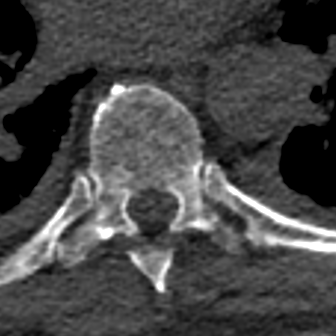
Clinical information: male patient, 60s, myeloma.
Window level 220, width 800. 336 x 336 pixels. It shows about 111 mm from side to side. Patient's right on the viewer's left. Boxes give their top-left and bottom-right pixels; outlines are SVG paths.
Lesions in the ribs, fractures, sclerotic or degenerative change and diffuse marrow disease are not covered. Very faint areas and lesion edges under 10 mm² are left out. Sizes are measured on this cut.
Axial CT slice, enlarged on the vertebra, standard (polyenergetic) image; low-dose, no contrast.
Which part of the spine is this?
Thoracic spine.
The slice cuts parts of T8 and T9.
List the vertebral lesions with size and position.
- 6 x 4 mm focal lytic lesion, at x1=123 y1=127 x2=139 y2=138.
- 7 x 5 mm focal lytic lesion, at x1=147 y1=106 x2=166 y2=122.